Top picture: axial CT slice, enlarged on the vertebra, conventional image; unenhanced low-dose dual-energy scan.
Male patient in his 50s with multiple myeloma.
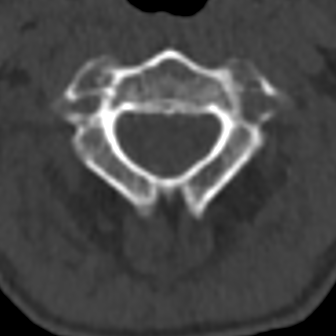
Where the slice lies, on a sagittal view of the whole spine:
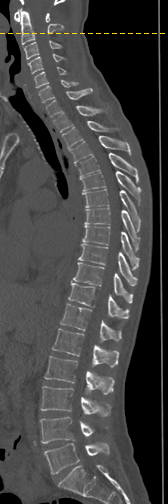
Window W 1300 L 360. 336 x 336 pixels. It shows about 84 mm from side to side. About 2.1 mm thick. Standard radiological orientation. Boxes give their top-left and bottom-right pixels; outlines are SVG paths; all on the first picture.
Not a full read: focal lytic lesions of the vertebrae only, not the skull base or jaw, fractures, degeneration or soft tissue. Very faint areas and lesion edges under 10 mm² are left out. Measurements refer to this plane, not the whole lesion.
This is C2.
The vertebra's cross-section is at x1=57 y1=48 x2=286 y2=215.
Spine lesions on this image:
Osteolytic lesion, 6 x 4 mm, at x1=79 y1=70 x2=96 y2=87.
Osteolytic lesion, 11 x 4 mm, outline M167 62L190 70L191 75L187 79L170 74L149 75L150 70Z.